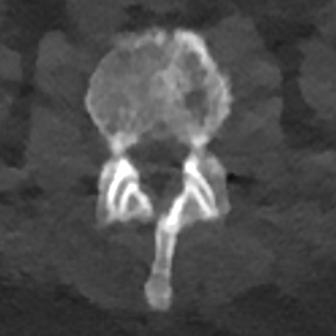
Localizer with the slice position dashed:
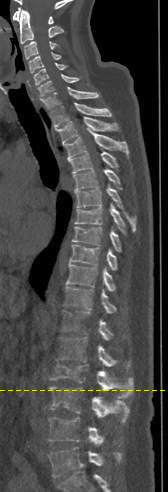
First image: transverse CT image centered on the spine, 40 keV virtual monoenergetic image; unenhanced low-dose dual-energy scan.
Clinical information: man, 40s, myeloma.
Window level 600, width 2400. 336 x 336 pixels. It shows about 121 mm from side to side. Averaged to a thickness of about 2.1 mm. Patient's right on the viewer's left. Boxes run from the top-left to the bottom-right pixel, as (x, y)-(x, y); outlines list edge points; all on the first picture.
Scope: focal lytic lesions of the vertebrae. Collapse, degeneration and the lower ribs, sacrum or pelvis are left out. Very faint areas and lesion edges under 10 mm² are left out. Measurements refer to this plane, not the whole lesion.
The slice cuts parts of L2 and L3.
Recorded lesions:
12 x 8 mm lytic lesion, seen as 2 separate areas, of which the first was measured, outline (195, 89) (206, 90) (206, 103) (209, 108) (203, 122) (195, 118) (193, 111) (185, 105) (185, 96) and (185, 54)-(198, 77).
Summary: one lytic lesion.